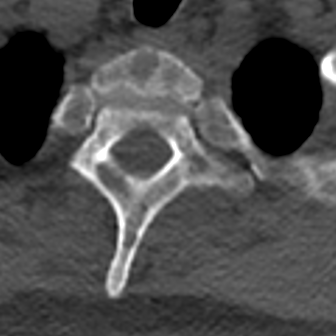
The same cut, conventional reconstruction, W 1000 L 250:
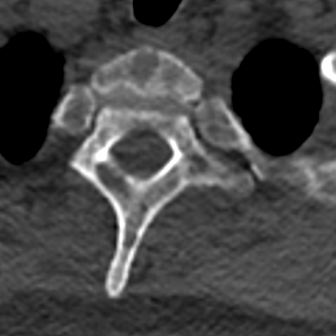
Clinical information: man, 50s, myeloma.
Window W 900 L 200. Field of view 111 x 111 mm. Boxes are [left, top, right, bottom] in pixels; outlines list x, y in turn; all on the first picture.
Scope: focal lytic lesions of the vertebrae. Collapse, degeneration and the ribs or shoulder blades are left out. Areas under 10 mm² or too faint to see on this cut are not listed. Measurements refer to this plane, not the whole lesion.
Top picture: spine CT, axial close-up, 80 keV virtual monoenergetic image; low-dose, no contrast.
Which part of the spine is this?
The slice lies in the thoracic spine.
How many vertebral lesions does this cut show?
Two focal osteolytic lesions.
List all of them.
- 1.3 x 0.5 cm focal osteolytic lesion, outline [100, 165, 108, 168, 124, 182, 127, 195, 109, 188, 100, 179, 97, 170].
- 0.6 x 0.3 cm focal osteolytic lesion, at [193, 156, 208, 169].